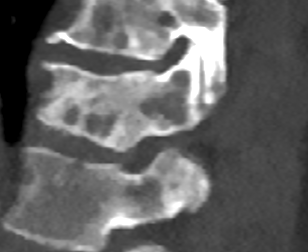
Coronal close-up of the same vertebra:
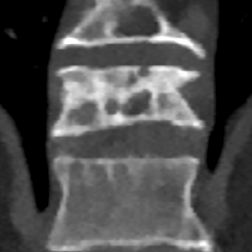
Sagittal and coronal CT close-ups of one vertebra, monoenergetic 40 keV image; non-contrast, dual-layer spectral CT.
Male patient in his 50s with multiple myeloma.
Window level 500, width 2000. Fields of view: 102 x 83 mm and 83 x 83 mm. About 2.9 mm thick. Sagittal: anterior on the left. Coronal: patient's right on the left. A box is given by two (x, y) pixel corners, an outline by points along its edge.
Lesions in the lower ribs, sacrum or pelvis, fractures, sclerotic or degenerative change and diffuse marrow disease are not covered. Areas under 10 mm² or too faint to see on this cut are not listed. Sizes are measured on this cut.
The pictures show the thoracic and lumbar spine.
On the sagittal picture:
14 mm lytic lesion, in 2 parts (size of the first), (93, 1)-(121, 42) and (113, 31)-(127, 48).
6 mm lytic lesion, at (158, 13)-(175, 26).
10 mm lytic lesion, in 2 parts (size of the first), (87, 114)-(115, 135) and (65, 108)-(77, 124).
15 mm lytic lesion, at (140, 93)-(183, 122).
10 mm lytic lesion, at (128, 179)-(157, 199).
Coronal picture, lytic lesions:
14 mm lytic lesion, at (116, 6)-(157, 35).
10 mm lytic lesion, at (69, 102)-(97, 125).
10 mm lytic lesion, in 2 parts (size of the first), (122, 94)-(148, 114) and (106, 102)-(118, 113).
10 mm lytic lesion, at (155, 180)-(183, 199).